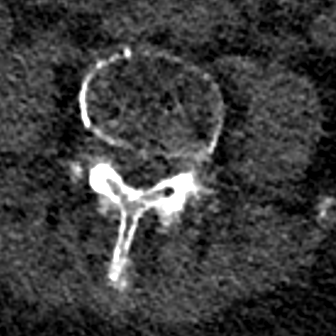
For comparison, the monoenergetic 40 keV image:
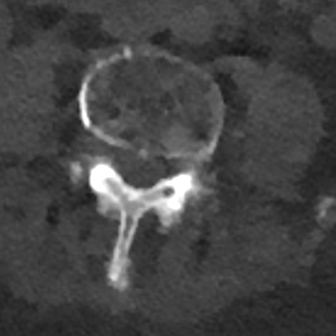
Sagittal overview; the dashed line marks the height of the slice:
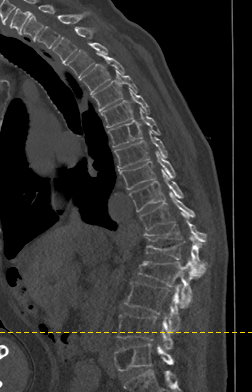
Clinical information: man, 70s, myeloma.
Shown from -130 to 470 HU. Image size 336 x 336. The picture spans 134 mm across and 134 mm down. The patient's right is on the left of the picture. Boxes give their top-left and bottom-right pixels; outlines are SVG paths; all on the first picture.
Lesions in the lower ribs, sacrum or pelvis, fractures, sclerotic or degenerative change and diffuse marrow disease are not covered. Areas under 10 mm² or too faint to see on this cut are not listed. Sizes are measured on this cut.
Top picture: spine CT, axial close-up, conventional image; low-dose, no contrast.
The slice passes through L4.
Vertebra: x1=76 y1=47 x2=223 y2=280.
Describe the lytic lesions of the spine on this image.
| Finding | Size | Location |
|---|---|---|
| focal osteolytic lesion | 29 mm | outline M122 59L127 62V71L137 87V91L133 94L135 102L131 107L128 105L131 100L130 91L113 98L111 102L118 107L120 113L110 119L105 112H100L98 123L95 124L92 121L93 112L89 108V102L99 96L111 94L109 89L113 77L111 65Z |
| focal osteolytic lesion | 8 mm | x1=192 y1=120 x2=209 y2=138 |